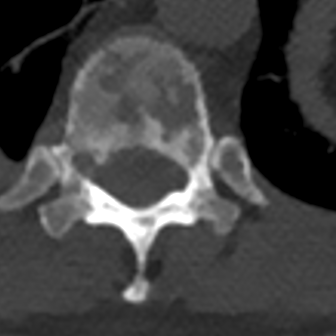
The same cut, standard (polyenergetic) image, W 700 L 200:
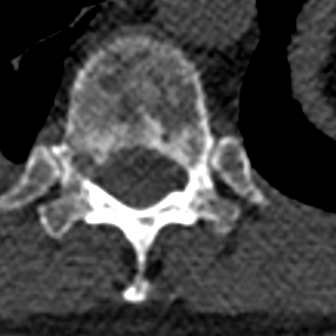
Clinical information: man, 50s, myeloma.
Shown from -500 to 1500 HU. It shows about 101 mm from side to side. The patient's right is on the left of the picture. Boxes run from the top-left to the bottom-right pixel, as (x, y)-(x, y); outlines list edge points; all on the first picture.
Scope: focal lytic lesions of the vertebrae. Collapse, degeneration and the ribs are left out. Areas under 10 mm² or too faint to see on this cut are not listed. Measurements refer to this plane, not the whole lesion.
Top picture: transverse CT image centered on the spine, 40 keV virtual monoenergetic image; low-dose technique without contrast.
The slice lies in the thoracic spine.
Spine lesions on this image:
Osteolytic lesion, 9 x 6 mm, at (71, 152)-(97, 178).
Osteolytic lesion, 6 x 5 mm, at (99, 76)-(117, 92).
Osteolytic lesion, 10 x 7 mm, at (115, 95)-(138, 126).
Osteolytic lesion, 17 x 14 mm, outline (177, 76) (181, 77) (183, 84) (192, 85) (194, 88) (194, 111) (197, 118) (193, 123) (177, 130) (169, 130) (159, 118) (149, 114) (145, 106) (157, 101) (164, 86) (166, 98) (175, 105) (179, 101) (179, 89) (173, 85) (173, 80).